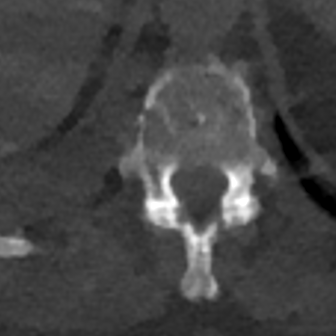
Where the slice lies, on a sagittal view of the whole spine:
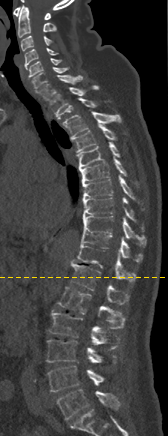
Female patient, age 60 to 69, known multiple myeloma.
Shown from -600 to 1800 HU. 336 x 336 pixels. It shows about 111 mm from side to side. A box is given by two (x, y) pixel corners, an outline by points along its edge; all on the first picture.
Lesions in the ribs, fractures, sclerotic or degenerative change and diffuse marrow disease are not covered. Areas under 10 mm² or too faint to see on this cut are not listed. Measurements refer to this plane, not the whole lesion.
Top picture: transverse CT image centered on the spine, monoenergetic 40 keV image; non-contrast, dual-layer spectral CT.
Levels in the slice: T11 and T12.
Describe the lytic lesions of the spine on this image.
- 12 x 7 mm focal osteolytic lesion, in 2 parts (size of the first), outline (147, 110) (156, 110) (165, 128) (165, 132) (153, 144) (143, 143) (143, 132) (148, 123) and (174, 110)-(195, 126).
- 6 x 3 mm focal osteolytic lesion, at (232, 107)-(242, 123).